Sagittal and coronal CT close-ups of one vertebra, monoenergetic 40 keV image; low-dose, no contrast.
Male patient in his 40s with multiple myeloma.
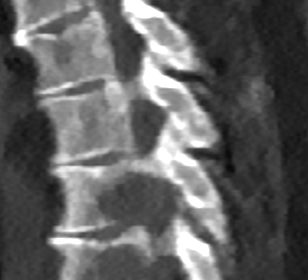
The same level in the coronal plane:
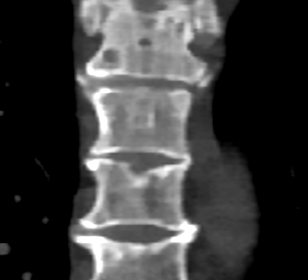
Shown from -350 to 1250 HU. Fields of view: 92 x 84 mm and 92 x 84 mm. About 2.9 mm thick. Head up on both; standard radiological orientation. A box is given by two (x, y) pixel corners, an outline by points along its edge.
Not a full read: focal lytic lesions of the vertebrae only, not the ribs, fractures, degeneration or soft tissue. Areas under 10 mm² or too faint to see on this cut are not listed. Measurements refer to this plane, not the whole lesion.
Thoracic spine.
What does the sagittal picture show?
- 6 x 5 mm focal lytic lesion, at (55, 45)-(71, 63).
- 11 x 9 mm focal lytic lesion, at (79, 106)-(109, 137).
- 17 x 11 mm focal lytic lesion, outline (126, 172) (140, 176) (130, 196) (130, 216) (125, 223) (110, 223) (109, 217) (99, 208) (97, 198) (104, 192) (112, 193) (117, 185) (128, 178).
- Partly shown focal lytic lesion, at (82, 246)-(146, 279).
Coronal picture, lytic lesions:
5 x 4 mm focal lytic lesion, at (103, 49)-(118, 62).
10 x 7 mm focal lytic lesion, at (155, 105)-(177, 134).
5 x 3 mm focal lytic lesion, at (106, 195)-(122, 205).
10 x 4 mm focal lytic lesion, at (144, 178)-(157, 211).
Partly shown focal lytic lesion, at (159, 266)-(174, 279).
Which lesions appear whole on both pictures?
The lesion at (79, 106)-(109, 137) (sagittal) is the one at (155, 105)-(177, 134) (coronal): 9 mm front to back, 7 mm side to side, 9 mm tall.
Sagittal (97, 172)-(140, 223) matches coronal (144, 178)-(157, 211); AP 13 mm, transverse 4 mm, craniocaudal 15 mm.